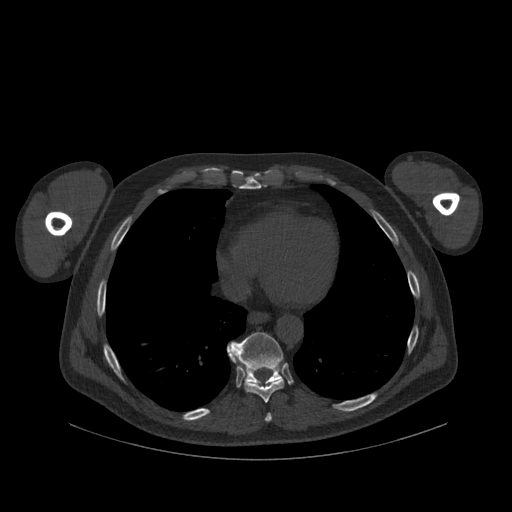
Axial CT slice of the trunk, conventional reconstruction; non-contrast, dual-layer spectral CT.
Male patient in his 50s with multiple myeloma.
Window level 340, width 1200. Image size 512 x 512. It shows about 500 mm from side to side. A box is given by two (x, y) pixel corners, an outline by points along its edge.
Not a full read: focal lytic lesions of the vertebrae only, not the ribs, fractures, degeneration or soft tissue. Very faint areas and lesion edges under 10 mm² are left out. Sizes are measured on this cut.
Region: thoracic spine.
The vertebra's cross-section is at (229, 332)-(282, 382).
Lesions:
No lytic lesion is recorded on this cut.